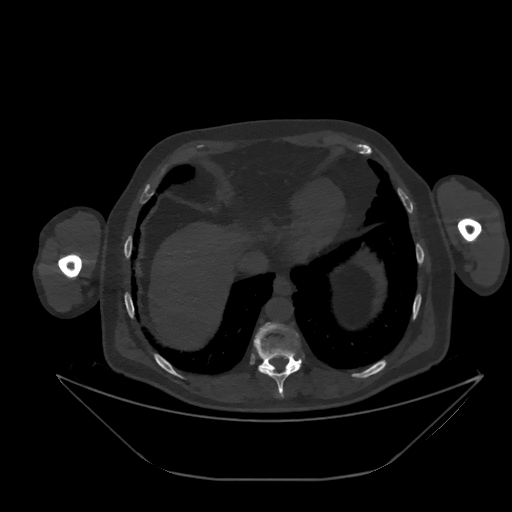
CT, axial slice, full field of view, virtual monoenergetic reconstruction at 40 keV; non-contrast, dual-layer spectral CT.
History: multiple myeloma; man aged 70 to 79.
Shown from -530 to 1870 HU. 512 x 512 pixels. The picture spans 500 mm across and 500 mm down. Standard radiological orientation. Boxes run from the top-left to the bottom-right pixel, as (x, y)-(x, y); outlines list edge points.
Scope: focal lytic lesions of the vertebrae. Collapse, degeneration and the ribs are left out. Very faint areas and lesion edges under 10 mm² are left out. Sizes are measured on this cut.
Thoracic spine.
Lesions:
No focal lytic lesion is marked on this image.